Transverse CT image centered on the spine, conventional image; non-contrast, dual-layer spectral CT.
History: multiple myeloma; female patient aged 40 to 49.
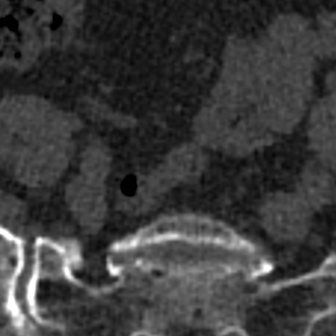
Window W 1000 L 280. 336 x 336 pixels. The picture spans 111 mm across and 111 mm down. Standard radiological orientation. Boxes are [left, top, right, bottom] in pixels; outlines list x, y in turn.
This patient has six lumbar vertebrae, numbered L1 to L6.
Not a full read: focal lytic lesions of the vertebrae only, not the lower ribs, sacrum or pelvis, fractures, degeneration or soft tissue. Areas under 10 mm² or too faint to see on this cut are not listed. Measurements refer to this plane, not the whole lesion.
Lumbar spine.
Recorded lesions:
No lytic lesion was outlined on this cut.